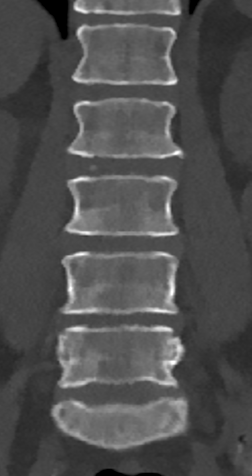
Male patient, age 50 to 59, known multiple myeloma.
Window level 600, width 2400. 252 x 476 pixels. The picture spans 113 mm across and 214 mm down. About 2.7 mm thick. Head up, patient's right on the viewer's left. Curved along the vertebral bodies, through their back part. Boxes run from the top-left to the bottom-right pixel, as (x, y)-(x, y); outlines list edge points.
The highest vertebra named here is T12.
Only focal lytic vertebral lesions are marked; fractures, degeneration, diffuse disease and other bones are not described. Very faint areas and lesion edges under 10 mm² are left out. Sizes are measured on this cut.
Coronal reconstruction of a spine CT, 40 keV virtual monoenergetic image; non-contrast, dual-layer spectral CT.
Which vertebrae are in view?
The image shows T12 to L5.
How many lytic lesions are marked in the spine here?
Three focal lytic lesions.
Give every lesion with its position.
4 mm focal lytic lesion, at (103, 2)-(111, 9).
7 mm focal lytic lesion, at (152, 43)-(166, 51).
8 mm focal lytic lesion, at (84, 118)-(97, 133).